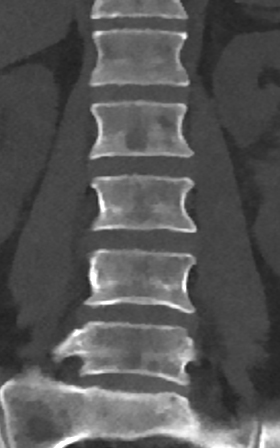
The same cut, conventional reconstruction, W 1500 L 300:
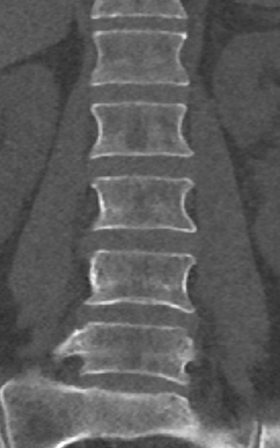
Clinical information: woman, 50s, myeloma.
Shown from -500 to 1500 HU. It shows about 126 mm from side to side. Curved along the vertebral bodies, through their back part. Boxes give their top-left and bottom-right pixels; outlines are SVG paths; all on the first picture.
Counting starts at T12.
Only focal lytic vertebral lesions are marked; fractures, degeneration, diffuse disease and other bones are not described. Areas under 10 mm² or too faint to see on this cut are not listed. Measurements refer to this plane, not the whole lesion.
First image: coronal CT reformat of the spine, 40 keV virtual monoenergetic image; low-dose technique without contrast.
Vertebrae in view: T12 to L5.
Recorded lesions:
[{"label": "osteolytic lesion", "size": "11 mm", "location": "outline M134 127L144 129L145 131L144 135L146 139L144 141L143 149L127 147V139L125 136Z"},
{"label": "osteolytic lesion", "size": "8 mm", "location": "x1=158 y1=116 x2=173 y2=128"},
{"label": "osteolytic lesion", "size": "9 mm", "location": "x1=125 y1=348 x2=140 y2=368"},
{"label": "osteolytic lesion", "size": "5 mm", "location": "x1=148 y1=361 x2=158 y2=369"}]